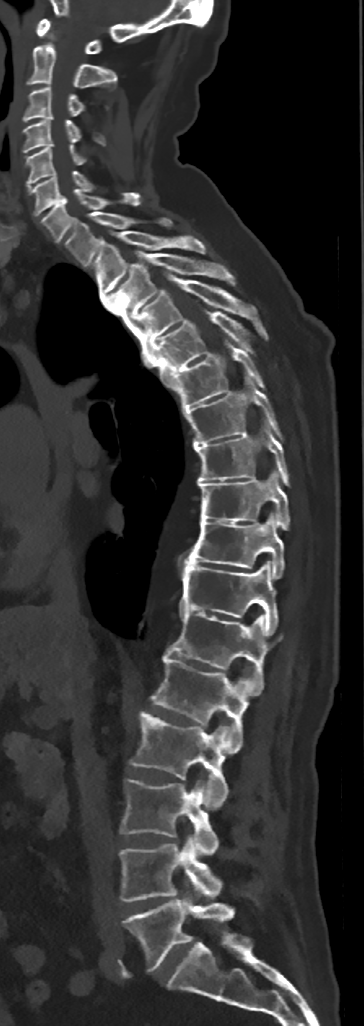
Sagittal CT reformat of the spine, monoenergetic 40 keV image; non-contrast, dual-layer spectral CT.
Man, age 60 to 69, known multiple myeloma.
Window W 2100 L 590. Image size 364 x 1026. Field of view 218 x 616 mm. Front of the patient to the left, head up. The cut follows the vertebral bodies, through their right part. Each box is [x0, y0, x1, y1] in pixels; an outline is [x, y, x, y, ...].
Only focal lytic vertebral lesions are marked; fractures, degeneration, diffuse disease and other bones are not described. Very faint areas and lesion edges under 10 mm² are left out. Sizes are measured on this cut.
Levels shown: C1 to L5.
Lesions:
- Osteolytic lesion, 19 x 15 mm, seen as 2 separate areas, of which the first was measured, [207, 445, 232, 475] and [193, 409, 219, 434].
- Osteolytic lesion, 21 x 18 mm, outline [224, 486, 228, 486, 230, 489, 237, 491, 239, 497, 237, 513, 231, 517, 228, 517, 224, 513, 221, 516, 214, 516, 210, 508, 210, 497, 212, 492, 215, 489, 219, 490].
- Osteolytic lesion, 17 x 13 mm, at [207, 527, 234, 548].
- Osteolytic lesion, 31 x 22 mm, outline [207, 572, 227, 574, 231, 579, 235, 576, 239, 578, 239, 587, 233, 594, 235, 598, 232, 605, 233, 611, 216, 608, 212, 602, 199, 605, 193, 600, 193, 588, 197, 584, 197, 578, 200, 573].
- Osteolytic lesion, 6 x 5 mm, at [255, 584, 263, 592].
- Osteolytic lesion, 25 x 18 mm, outline [191, 616, 223, 624, 222, 639, 219, 643, 217, 638, 212, 640, 208, 646, 195, 646, 190, 643, 185, 634].
- Osteolytic lesion, 36 x 20 mm, outline [172, 666, 185, 669, 193, 675, 196, 673, 210, 678, 219, 687, 216, 693, 221, 697, 219, 701, 214, 698, 211, 701, 206, 699, 196, 706, 190, 699, 188, 703, 186, 698, 178, 701, 176, 689, 169, 695, 170, 683, 168, 679].
- Osteolytic lesion, 6 x 5 mm, at [204, 750, 212, 758].